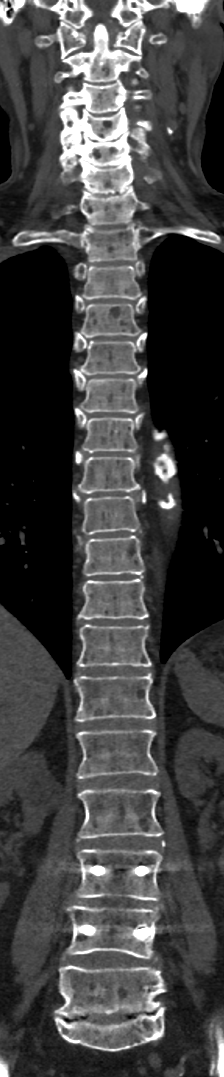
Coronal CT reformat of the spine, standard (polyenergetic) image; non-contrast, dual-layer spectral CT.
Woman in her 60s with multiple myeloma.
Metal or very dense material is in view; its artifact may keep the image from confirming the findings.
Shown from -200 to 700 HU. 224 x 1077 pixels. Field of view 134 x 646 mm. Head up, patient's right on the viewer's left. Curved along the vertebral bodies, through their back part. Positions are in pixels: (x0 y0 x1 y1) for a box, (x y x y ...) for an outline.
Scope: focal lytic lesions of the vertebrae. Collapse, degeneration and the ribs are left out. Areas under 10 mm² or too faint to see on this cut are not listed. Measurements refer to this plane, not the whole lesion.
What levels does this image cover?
The image shows C1 to L5.
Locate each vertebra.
C1: (35 20 166 57)
C2: (55 24 148 82)
C3: (60 80 152 113)
C4: (60 107 150 140)
C5: (59 130 150 166)
C6: (59 156 161 193)
C7: (55 187 148 224)
T1: (84 224 138 262)
T2: (83 266 139 298)
T3: (81 304 139 337)
T4: (81 341 139 374)
T5: (81 379 138 412)
T6: (83 418 136 452)
T7: (78 457 138 493)
T8: (82 496 139 533)
T9: (83 536 144 575)
T10: (78 579 147 618)
T11: (77 625 150 666)
T12: (73 675 155 721)
L1: (77 731 157 777)
L2: (78 789 161 837)
L3: (77 850 161 899)
L4: (67 906 157 957)
L5: (56 966 164 1016)
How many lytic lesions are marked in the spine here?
Twelve focal osteolytic lesions.
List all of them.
- 6 x 5 mm focal osteolytic lesion, at (103 120 111 129).
- 6 x 5 mm focal osteolytic lesion, at (91 149 100 158).
- 5 x 4 mm focal osteolytic lesion, at (104 180 111 187).
- 7 x 6 mm focal osteolytic lesion, at (109 307 120 317).
- 9 x 5 mm focal osteolytic lesion, at (128 542 135 555).
- 10 x 7 mm focal osteolytic lesion, at (86 687 99 698); mean about 50 HU.
- 5 x 3 mm focal osteolytic lesion, at (94 710 100 715).
- 6 x 5 mm focal osteolytic lesion, at (137 690 144 697).
- 11 x 7 mm focal osteolytic lesion, at (139 814 150 831); mean about 20 HU.
- 4 x 3 mm focal osteolytic lesion, at (75 911 80 917).
- 5 x 3 mm focal osteolytic lesion, at (78 936 86 940).
- 7 x 6 mm focal osteolytic lesion, at (117 988 127 997).